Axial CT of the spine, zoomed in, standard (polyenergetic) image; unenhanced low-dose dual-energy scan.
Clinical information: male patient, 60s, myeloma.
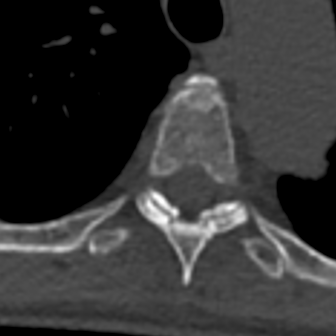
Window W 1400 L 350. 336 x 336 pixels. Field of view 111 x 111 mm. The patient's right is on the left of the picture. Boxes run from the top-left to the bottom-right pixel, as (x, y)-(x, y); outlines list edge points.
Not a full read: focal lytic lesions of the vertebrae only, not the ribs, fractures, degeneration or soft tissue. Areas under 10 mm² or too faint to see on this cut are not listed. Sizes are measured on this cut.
Thoracic spine.
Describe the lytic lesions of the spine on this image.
No focal lytic lesion is marked on this image.